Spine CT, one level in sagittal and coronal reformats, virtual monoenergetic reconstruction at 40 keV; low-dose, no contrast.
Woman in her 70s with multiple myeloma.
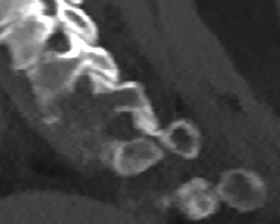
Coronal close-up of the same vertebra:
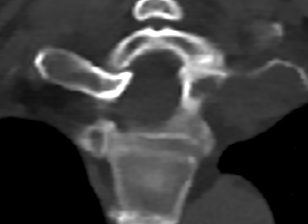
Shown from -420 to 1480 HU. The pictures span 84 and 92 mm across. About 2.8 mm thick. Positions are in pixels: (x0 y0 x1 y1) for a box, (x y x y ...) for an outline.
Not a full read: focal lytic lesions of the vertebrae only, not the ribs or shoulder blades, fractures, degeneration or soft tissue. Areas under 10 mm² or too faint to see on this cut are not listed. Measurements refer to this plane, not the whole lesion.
Region: cervical and thoracic spine.
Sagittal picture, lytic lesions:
[{"label": "focal lytic lesion", "size": "8 mm", "location": "(102 93 128 104)"}]
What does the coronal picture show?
[{"label": "focal lytic lesion", "size": "5 mm", "location": "(195 79 212 90)"}]
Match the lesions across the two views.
The lesion at (102 93 128 104) (sagittal) is the one at (195 79 212 90) (coronal).